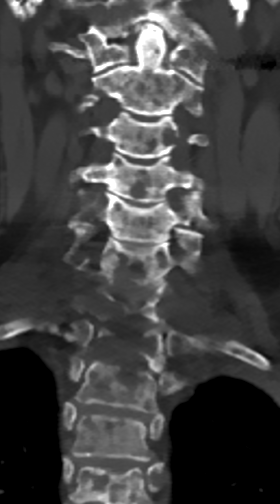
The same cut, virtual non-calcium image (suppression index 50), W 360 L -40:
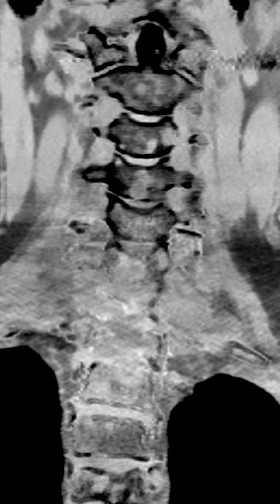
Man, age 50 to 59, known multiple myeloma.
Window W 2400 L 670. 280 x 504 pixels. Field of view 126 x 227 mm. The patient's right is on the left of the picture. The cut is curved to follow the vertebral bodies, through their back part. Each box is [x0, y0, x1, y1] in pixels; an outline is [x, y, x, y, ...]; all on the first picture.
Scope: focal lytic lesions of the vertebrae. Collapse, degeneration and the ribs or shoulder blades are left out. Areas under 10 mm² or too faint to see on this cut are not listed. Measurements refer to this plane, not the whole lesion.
Top picture: coronal CT reformat of the spine, virtual monoenergetic reconstruction at 40 keV; unenhanced low-dose dual-energy scan.
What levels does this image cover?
The image shows C1 to T4.
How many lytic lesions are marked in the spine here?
Seven osteolytic lesions.
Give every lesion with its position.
- 6 by 4 mm osteolytic lesion, in 2 parts (size of the first), [134, 85, 147, 94] and [154, 77, 162, 92].
- 9 by 5 mm osteolytic lesion, at [172, 74, 183, 93].
- 8 by 7 mm osteolytic lesion, at [163, 129, 177, 145].
- 7 by 6 mm osteolytic lesion, at [131, 182, 144, 197].
- 68 by 50 mm osteolytic lesion, in 5 parts (size of the first), outline [118, 254, 125, 255, 129, 265, 142, 264, 145, 276, 133, 279, 138, 286, 155, 289, 139, 311, 155, 324, 143, 335, 155, 338, 156, 350, 154, 355, 144, 350, 137, 353, 149, 368, 137, 368, 142, 383, 134, 390, 136, 402, 127, 405, 120, 401, 128, 396, 128, 388, 118, 377, 118, 365, 93, 359, 85, 367, 82, 356, 94, 336, 90, 321, 77, 319, 70, 324, 71, 332, 62, 332, 40, 314, 90, 292, 90, 285, 114, 301, 105, 286, 113, 284], outline [41, 341, 46, 341, 46, 343, 52, 347, 62, 347, 65, 343, 81, 341, 84, 349, 73, 354, 71, 360, 63, 364, 68, 367, 65, 374, 56, 374, 42, 357, 36, 353, 36, 351, 43, 348, 43, 343], [157, 251, 167, 267], [94, 382, 106, 389] and [79, 325, 88, 334].
- 8 by 4 mm osteolytic lesion, at [83, 415, 96, 430].
- 13 by 8 mm osteolytic lesion, in 2 parts (size of the first), [81, 471, 108, 490] and [111, 484, 123, 491].